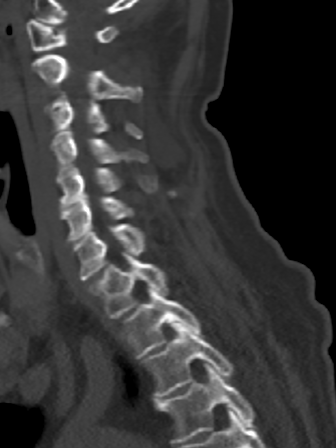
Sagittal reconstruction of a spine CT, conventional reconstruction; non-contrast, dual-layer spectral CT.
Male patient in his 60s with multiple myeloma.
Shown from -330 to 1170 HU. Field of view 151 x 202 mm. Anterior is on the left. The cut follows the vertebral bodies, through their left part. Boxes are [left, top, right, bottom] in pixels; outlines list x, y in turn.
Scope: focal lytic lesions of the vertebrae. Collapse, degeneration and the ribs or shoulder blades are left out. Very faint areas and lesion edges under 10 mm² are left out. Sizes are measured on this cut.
The image shows C1 to T5.
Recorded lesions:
Lytic lesion, 0.4 x 0.4 cm, at [111, 302, 119, 310].
Total: one lytic lesion.